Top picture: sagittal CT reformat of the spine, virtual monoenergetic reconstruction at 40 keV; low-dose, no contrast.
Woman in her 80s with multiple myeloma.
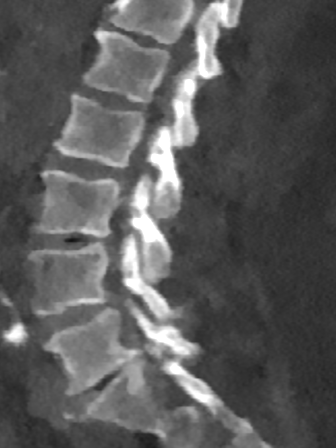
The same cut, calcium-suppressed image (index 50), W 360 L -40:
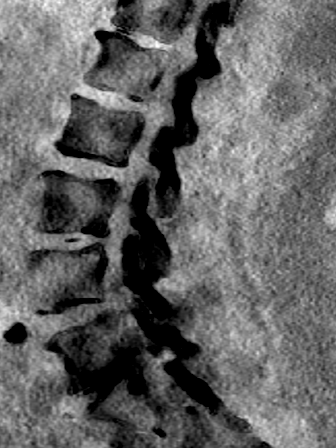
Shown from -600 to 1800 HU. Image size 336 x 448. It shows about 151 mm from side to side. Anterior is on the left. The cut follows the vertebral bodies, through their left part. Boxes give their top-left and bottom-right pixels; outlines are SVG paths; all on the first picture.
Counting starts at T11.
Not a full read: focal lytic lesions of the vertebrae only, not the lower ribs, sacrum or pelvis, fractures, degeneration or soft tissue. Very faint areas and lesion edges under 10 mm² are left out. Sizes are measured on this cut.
The image shows T11 to L5.
Levels:
T11: x1=220 y1=0 x2=242 y2=27
T12: x1=108 y1=0 x2=220 y2=77
L1: x1=83 y1=29 x2=196 y2=146
L2: x1=54 y1=94 x2=180 y2=216
L3: x1=36 y1=171 x2=171 y2=277
L4: x1=30 y1=233 x2=173 y2=318
L5: x1=46 y1=301 x2=196 y2=393
Findings:
[{"label": "lytic lesion", "size": "5 by 3 mm", "location": "x1=42 y1=261 x2=49 y2=271"}]